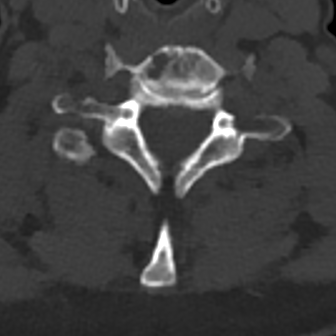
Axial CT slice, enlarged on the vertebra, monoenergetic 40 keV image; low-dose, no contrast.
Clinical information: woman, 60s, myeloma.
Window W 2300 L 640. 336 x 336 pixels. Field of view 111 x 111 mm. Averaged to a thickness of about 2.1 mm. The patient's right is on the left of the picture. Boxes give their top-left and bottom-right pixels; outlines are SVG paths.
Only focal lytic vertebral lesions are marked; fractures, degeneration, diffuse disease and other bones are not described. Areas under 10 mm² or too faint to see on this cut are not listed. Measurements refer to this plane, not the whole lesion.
The slice lies in the cervical and thoracic spine.
Levels in the slice: C6, C7 and T1.
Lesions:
10 x 5 mm focal osteolytic lesion, at x1=148 y1=53 x2=168 y2=78.